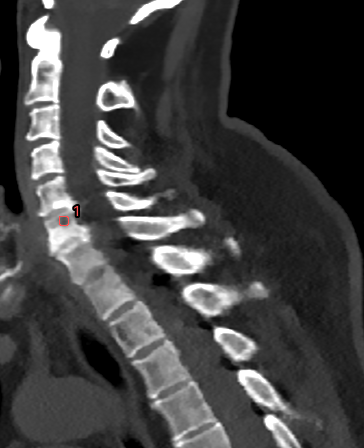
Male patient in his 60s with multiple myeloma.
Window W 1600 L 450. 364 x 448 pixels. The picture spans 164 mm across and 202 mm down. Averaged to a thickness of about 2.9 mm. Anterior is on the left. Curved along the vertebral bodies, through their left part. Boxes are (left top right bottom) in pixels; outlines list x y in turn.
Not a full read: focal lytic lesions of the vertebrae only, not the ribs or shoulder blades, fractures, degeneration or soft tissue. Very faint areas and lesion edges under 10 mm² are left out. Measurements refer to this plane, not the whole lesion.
Spine CT, sagittal reformat, 40 keV virtual monoenergetic image; non-contrast, dual-layer spectral CT.
Vertebrae in view: C1 to T5.
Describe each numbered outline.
1. 0.4 x 0.3 cm osteolytic lesion, at (60 217 67 224).